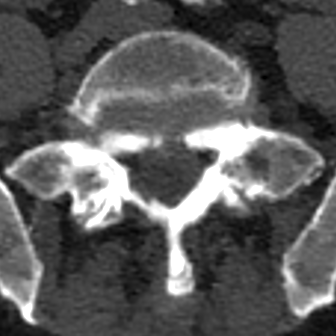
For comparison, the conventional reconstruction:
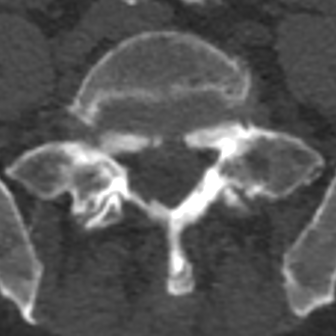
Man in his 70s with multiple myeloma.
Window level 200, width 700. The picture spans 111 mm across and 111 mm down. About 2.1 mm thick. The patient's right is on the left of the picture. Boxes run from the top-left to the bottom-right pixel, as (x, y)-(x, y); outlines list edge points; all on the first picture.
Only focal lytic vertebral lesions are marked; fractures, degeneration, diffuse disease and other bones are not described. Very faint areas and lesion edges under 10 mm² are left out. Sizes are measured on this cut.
First image: axial CT slice, enlarged on the vertebra, 80 keV virtual monoenergetic image; low-dose technique without contrast.
Region: lumbar spine.
Vertebra: (68, 32)-(250, 229).
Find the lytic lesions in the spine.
No lytic lesion was outlined on this cut.